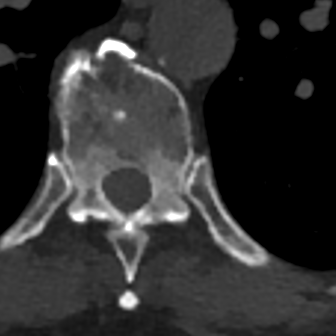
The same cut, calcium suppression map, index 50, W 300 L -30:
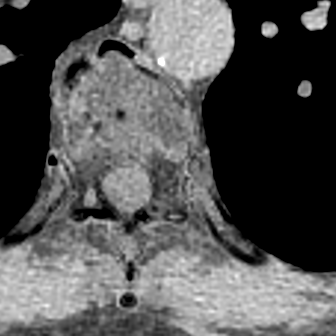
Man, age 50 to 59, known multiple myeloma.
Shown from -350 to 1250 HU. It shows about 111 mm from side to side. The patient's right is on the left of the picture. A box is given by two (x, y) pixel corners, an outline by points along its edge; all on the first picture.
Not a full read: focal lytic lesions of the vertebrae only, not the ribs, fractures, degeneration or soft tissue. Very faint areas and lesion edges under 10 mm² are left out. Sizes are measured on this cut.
First image: transverse CT image centered on the spine, 40 keV virtual monoenergetic image; non-contrast, dual-layer spectral CT.
Thoracic spine.
Spine lesions on this image:
8 mm focal osteolytic lesion, at (81, 112)-(101, 131). Focal osteolytic lesion, 15 mm, outline (109, 53) (115, 53) (124, 62) (124, 71) (119, 74) (119, 84) (114, 93) (102, 81) (91, 87) (84, 83) (85, 74) (97, 82) (99, 80) (104, 69) (102, 62).
Total: two focal osteolytic lesions. Largest: 15 mm.